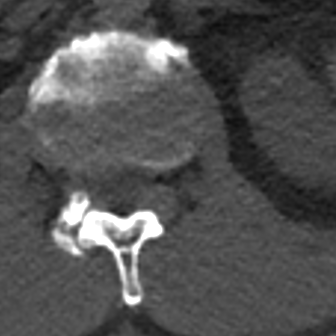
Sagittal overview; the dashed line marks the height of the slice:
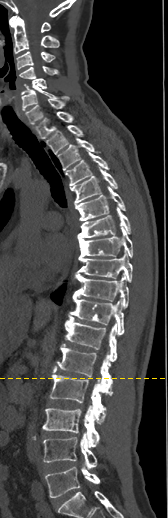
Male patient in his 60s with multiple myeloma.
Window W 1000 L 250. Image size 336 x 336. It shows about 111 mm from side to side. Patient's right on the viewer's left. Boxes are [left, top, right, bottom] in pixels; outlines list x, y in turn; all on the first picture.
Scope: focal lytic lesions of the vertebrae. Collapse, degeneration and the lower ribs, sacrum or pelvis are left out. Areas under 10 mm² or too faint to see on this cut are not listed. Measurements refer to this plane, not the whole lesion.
First image: transverse CT image centered on the spine, conventional reconstruction; low-dose, no contrast.
Levels in the slice: L1 and L2.
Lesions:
No lytic lesion was outlined on this cut.